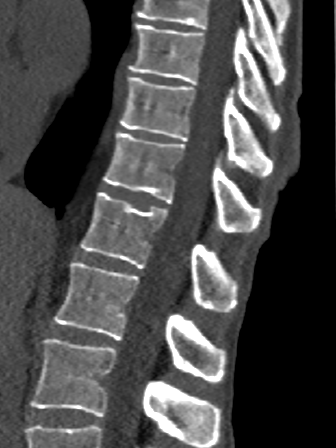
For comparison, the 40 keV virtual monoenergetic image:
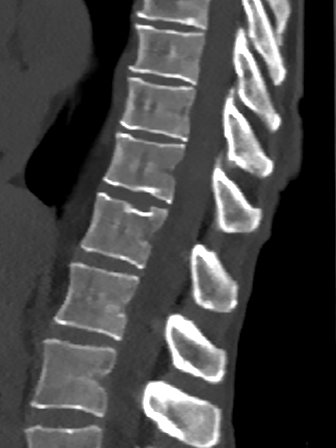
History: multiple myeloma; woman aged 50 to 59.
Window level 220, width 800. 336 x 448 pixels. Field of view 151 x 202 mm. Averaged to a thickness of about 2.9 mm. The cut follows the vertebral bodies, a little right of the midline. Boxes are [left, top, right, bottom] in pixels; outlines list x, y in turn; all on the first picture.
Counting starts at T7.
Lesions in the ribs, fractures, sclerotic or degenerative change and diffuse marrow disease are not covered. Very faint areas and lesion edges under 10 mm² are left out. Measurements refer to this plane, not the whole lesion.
Top picture: sagittal CT reformat of the spine, conventional reconstruction; low-dose technique without contrast.
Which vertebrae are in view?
Levels shown: T7 to L3.
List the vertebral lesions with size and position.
- Lytic lesion, partly visible, at [155, 0, 176, 9].
- Lytic lesion, 1.1 x 0.9 cm, outline [151, 40, 155, 40, 158, 45, 166, 42, 169, 43, 169, 52, 164, 55, 162, 59, 155, 60, 149, 55, 149, 42].
- Lytic lesion, 0.9 x 0.4 cm, at [134, 92, 143, 110].
- Lytic lesion, 1.2 x 0.4 cm, at [136, 155, 145, 180].